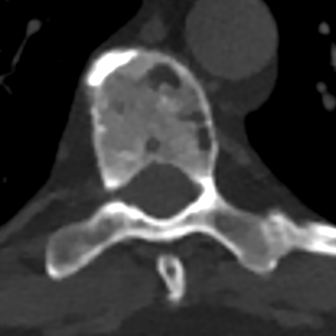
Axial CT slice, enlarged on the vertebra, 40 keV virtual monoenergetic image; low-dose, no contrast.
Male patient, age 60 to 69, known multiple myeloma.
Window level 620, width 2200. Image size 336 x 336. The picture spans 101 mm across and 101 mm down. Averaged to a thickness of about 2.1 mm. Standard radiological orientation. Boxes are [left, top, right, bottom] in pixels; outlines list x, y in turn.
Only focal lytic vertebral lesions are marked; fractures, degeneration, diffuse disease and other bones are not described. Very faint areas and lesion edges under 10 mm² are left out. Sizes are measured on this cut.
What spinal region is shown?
The slice lies in the thoracic spine.
The slice cuts parts of T8 and T9.
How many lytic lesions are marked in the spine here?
Two osteolytic lesions.
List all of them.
10 x 8 mm osteolytic lesion, at [150, 63, 178, 89].
7 x 4 mm osteolytic lesion, in 2 parts (size of the first), [196, 128, 211, 150] and [176, 112, 204, 122].